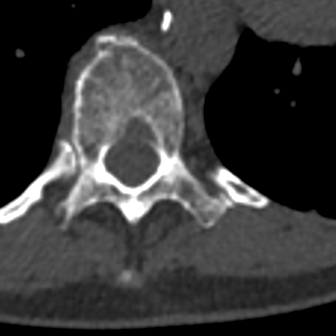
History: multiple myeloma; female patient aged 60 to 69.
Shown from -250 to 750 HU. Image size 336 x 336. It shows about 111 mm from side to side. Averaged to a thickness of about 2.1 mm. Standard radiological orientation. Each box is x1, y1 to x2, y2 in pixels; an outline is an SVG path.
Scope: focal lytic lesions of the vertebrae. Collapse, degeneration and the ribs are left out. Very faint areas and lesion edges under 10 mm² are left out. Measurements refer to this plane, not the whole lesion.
Axial CT of the spine, zoomed in, conventional reconstruction; unenhanced low-dose dual-energy scan.
The slice lies in the thoracic spine.
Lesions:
Lytic lesion, 17 by 7 mm, outline M115 48H135L139 52V58L130 59L124 54L121 58V70L118 71L111 66L105 77L96 76L94 74L96 67L100 63L107 62L113 56Z. 10 by 7 mm lytic lesion, at x1=125 y1=119 x2=154 y2=139.
In all, two lytic lesions on this image. Largest: 17 by 7 mm.